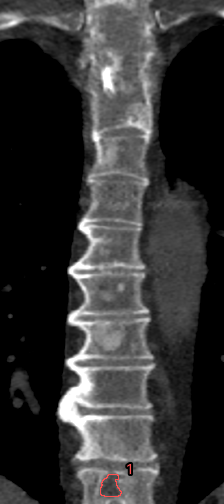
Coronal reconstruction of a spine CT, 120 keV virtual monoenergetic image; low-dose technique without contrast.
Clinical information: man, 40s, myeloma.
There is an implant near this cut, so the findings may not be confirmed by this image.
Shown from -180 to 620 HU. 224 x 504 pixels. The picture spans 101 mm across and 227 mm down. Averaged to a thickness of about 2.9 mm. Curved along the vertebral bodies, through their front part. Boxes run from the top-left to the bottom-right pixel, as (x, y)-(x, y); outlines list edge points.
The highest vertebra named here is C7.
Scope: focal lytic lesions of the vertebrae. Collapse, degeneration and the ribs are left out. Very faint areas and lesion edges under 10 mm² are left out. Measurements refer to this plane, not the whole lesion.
The image shows C7 to T11.
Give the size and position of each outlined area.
1. Focal osteolytic lesion, 11 x 9 mm, at (101, 475)-(120, 495).